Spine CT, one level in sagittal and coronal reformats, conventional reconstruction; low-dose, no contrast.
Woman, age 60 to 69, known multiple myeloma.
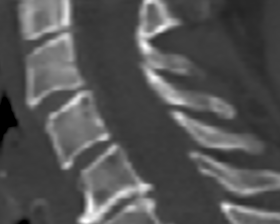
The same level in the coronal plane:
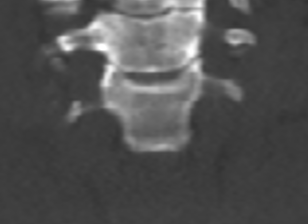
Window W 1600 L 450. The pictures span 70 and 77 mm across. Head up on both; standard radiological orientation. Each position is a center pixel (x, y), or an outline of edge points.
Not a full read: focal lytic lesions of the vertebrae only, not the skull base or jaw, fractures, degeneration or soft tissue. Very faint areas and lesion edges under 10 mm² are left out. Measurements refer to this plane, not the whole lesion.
Region: cervical spine.
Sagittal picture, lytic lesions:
No lytic lesion was outlined on this cut.
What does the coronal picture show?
No focal lytic lesion is marked on this image.